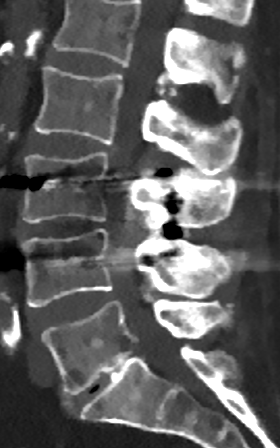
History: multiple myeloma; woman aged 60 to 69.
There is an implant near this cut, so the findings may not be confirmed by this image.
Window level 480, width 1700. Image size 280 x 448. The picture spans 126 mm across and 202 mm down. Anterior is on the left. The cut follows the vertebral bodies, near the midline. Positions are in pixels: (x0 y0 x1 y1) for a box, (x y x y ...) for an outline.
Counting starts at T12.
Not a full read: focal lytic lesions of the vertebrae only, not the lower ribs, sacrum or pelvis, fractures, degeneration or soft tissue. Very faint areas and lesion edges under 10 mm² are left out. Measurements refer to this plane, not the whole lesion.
Spine CT, sagittal reformat, 40 keV virtual monoenergetic image; non-contrast, dual-layer spectral CT.
Vertebrae in view: T12 to L5.
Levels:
T12: (185 0 252 24); L1: (54 0 242 101); L2: (35 68 240 173); L3: (23 152 234 227); L4: (23 230 229 307); L5: (41 300 230 393)
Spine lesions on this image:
| Label | Size on this cut | Position |
|---|---|---|
| focal lytic lesion | 6 x 4 mm | (58 347 66 358) |
| focal lytic lesion | 9 x 7 mm | (68 370 84 386) |